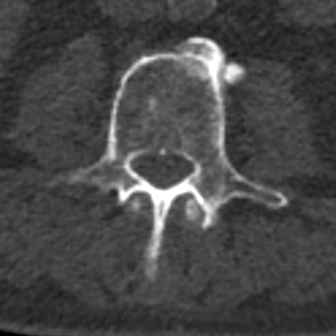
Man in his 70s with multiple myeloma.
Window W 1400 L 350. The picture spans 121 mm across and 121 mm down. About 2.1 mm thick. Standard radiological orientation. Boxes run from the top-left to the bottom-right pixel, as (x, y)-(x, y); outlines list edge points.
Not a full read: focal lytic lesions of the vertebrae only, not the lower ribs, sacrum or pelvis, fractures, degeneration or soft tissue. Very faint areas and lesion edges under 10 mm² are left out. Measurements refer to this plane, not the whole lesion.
Spine CT, axial close-up, conventional reconstruction; non-contrast, dual-layer spectral CT.
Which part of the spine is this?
Lumbar spine.
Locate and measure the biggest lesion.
30 by 11 mm focal lytic lesion, outline (149, 66) (156, 69) (151, 74) (151, 77) (156, 80) (156, 92) (145, 99) (142, 112) (135, 119) (134, 125) (121, 143) (119, 142) (119, 101) (127, 90) (127, 80) (140, 69); about 40 HU inside.